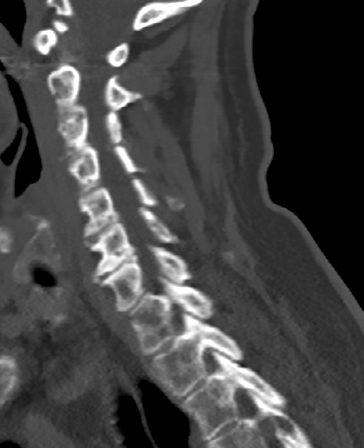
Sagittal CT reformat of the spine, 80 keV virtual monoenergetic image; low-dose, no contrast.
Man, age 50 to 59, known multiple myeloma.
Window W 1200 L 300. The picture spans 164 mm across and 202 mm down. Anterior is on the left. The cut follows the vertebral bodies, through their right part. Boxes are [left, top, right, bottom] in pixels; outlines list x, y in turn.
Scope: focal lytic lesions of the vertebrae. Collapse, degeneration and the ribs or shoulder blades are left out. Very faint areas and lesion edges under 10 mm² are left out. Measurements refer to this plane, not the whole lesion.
Vertebrae in view: C1 to T4.
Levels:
C1: [34, 29, 128, 66]; C2: [47, 64, 133, 112]; C3: [58, 107, 122, 151]; C4: [70, 146, 135, 188]; C5: [81, 179, 181, 234]; C6: [90, 208, 175, 280]; C7: [104, 248, 188, 310]; T1: [130, 278, 211, 353]; T2: [153, 314, 243, 395]; T3: [182, 353, 285, 439]; T4: [208, 392, 312, 447]
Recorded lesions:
| Finding | Size | Location |
|---|---|---|
| osteolytic lesion | 0.4 x 0.3 cm | [53, 79, 61, 86] |
| osteolytic lesion | 1.0 x 0.4 cm | [118, 280, 130, 298] |
| osteolytic lesion | 1.0 x 0.6 cm | [140, 312, 160, 325] |
| osteolytic lesion | 0.5 x 0.3 cm | [158, 328, 166, 337] |
| osteolytic lesion | 1.6 x 1.0 cm | in 2 parts (size of the first), outline [186, 344, 193, 345, 190, 351, 190, 357, 176, 359, 175, 366, 179, 372, 170, 371, 163, 362, 164, 357, 173, 351, 181, 351] and [173, 376, 186, 384] |
| osteolytic lesion | 1.6 x 1.0 cm | outline [200, 400, 209, 400, 217, 405, 224, 414, 223, 419, 211, 429, 208, 429, 211, 425, 202, 415, 203, 411, 206, 409, 200, 405, 197, 407, 191, 406, 192, 404, 199, 404] |
| osteolytic lesion | 0.9 x 0.4 cm | [275, 418, 291, 431] |